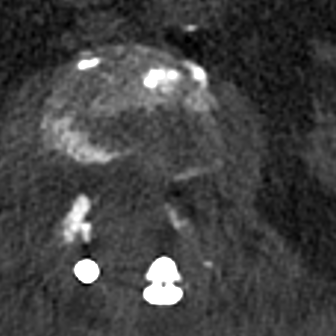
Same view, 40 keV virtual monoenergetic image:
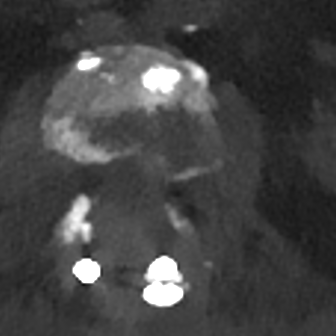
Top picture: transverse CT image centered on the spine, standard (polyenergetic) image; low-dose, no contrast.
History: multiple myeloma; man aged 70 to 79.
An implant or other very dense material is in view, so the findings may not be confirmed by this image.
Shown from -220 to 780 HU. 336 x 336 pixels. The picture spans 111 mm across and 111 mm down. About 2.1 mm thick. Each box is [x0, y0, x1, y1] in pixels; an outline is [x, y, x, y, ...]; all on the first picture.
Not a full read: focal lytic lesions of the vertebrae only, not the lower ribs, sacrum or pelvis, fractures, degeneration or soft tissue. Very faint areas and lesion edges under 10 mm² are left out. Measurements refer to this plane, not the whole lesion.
The slice lies in the lumbar spine.
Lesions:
No lytic lesion is recorded on this cut.